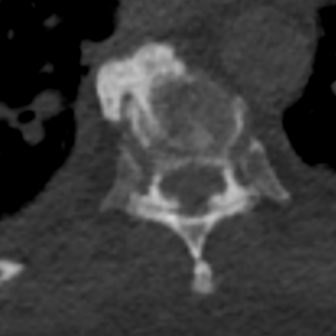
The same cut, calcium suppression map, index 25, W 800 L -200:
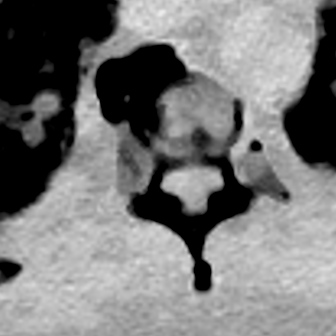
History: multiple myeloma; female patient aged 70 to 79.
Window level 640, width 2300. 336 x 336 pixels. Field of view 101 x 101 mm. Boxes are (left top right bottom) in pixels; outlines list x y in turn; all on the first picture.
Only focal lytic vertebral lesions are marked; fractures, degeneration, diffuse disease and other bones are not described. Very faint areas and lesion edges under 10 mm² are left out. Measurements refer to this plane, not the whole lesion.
Top picture: transverse CT image centered on the spine, conventional reconstruction; unenhanced low-dose dual-energy scan.
The slice lies in the thoracic spine.
Levels in the slice: T8 and T9.
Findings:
15 x 7 mm osteolytic lesion, outline (177 88 184 90 181 104 174 110 181 127 171 136 169 107 160 102).
Summary: one osteolytic lesion.